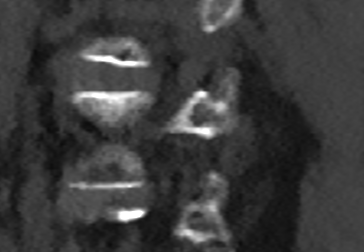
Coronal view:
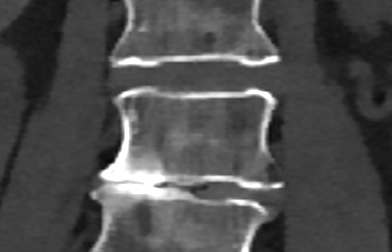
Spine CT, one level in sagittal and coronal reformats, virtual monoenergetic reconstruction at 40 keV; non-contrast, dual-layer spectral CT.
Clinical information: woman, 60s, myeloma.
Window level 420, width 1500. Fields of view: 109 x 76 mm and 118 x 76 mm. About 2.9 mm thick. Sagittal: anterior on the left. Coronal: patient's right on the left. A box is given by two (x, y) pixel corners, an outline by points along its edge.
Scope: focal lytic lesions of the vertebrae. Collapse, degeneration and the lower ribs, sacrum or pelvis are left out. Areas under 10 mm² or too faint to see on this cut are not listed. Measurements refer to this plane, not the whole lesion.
Region: lumbar spine.
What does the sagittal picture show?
13 x 6 mm lytic lesion, at (83, 161)-(125, 184).
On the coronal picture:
- 7 x 3 mm lytic lesion, at (132, 10)-(143, 30).
- 6 x 4 mm lytic lesion, at (197, 32)-(215, 45).
- 7 x 4 mm lytic lesion, at (135, 98)-(147, 121).
- 7 x 5 mm lytic lesion, at (190, 112)-(211, 130).
- 6 x 4 mm lytic lesion, at (232, 154)-(244, 175).
- 6 x 4 mm lytic lesion, at (266, 164)-(280, 181).
- 9 x 5 mm lytic lesion, in 2 parts (size of the first), (135, 204)-(150, 231) and (184, 206)-(200, 217).
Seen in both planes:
Sagittal (83, 161)-(125, 184) matches coronal (266, 164)-(280, 181); AP 13 mm, transverse 4 mm, craniocaudal 7 mm.